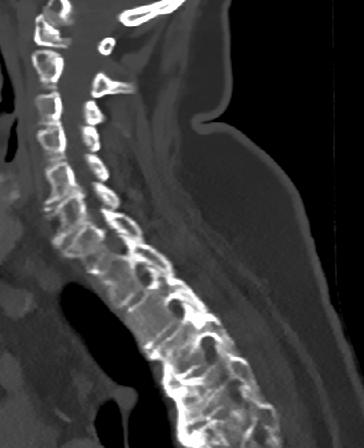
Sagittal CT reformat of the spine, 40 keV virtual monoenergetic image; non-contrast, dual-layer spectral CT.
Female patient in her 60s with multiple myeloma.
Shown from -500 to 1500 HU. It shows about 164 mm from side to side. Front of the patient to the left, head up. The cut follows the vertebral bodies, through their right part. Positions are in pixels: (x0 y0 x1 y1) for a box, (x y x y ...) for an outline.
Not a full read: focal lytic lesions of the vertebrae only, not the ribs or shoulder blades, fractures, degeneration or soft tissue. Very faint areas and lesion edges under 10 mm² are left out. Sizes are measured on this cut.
Vertebrae in view: C1 to T5.
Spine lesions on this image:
| Finding | Size | Location |
|---|---|---|
| osteolytic lesion | 0.4 x 0.3 cm | (37 54 45 61) |
| osteolytic lesion | 0.8 x 0.6 cm | (42 98 54 113) |
| osteolytic lesion | 0.9 x 0.5 cm | (65 204 77 223) |
| osteolytic lesion | 0.4 x 0.3 cm | (87 255 95 261) |